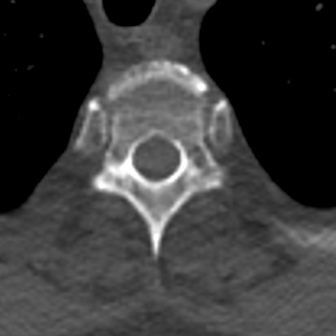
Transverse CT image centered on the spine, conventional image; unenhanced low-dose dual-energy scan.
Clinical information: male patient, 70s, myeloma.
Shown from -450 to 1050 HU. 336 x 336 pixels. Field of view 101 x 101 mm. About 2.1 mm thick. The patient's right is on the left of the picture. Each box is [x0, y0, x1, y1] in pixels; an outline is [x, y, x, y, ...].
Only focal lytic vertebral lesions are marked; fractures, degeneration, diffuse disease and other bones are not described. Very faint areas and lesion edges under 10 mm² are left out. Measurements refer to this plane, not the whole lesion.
Region: thoracic spine.
The slice cuts parts of T2 and T3.
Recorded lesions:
No lytic lesion is recorded on this cut.